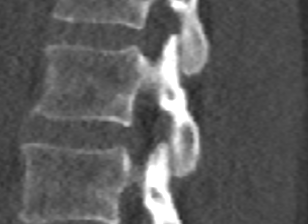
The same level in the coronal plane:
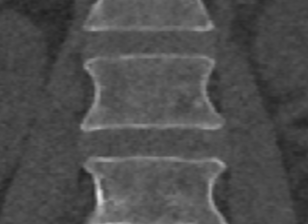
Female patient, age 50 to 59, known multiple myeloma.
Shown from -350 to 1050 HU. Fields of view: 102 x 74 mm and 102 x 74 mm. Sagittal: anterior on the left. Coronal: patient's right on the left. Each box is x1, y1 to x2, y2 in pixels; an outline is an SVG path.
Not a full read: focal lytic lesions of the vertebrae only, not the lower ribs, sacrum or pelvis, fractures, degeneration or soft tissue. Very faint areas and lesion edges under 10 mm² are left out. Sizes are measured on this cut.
Spine CT, one level in sagittal and coronal reformats, standard (polyenergetic) image; unenhanced low-dose dual-energy scan.
The pictures show the lumbar spine.
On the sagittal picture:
Focal lytic lesion, 5 by 4 mm, at x1=82 y1=91 x2=95 y2=104.
Focal lytic lesion, 7 by 6 mm, at x1=101 y1=67 x2=120 y2=85.
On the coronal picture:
Focal lytic lesion, 6 by 5 mm, at x1=176 y1=97 x2=191 y2=112.
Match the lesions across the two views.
The lesion at x1=82 y1=91 x2=95 y2=104 (sagittal) is the one at x1=176 y1=97 x2=191 y2=112 (coronal): 4 mm front to back, 5 mm side to side, 5 mm tall.